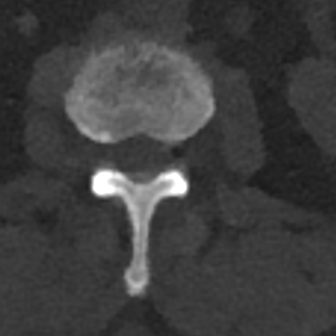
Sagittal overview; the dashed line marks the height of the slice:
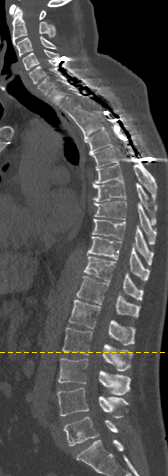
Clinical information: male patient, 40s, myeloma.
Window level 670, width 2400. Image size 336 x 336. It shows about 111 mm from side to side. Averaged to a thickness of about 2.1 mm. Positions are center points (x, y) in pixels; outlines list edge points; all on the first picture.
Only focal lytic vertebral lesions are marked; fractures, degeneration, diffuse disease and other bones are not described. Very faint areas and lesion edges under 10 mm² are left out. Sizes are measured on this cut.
First image: axial CT of the spine, zoomed in, monoenergetic 40 keV image; low-dose, no contrast.
Level: L2.
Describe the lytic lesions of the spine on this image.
No focal lytic lesion is marked on this image.